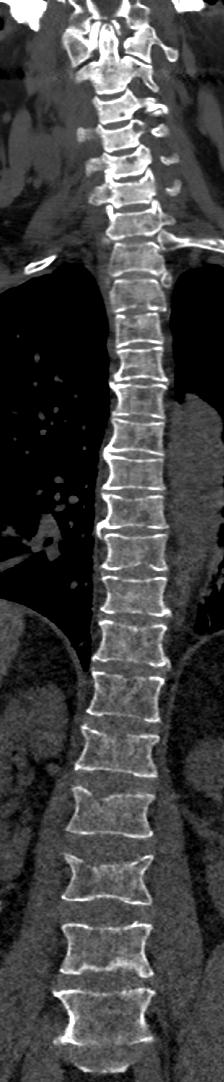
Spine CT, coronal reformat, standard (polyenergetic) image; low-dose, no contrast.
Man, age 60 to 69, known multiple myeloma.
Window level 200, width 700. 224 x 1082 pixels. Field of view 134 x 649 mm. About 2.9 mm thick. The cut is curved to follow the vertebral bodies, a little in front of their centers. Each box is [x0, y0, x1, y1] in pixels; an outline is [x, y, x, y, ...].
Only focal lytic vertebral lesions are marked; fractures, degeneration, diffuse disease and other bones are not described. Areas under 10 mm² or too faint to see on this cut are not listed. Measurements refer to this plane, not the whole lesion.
Levels shown: C1 to L5.
Vertebrae:
C1: [62, 25, 177, 66]; C2: [77, 24, 157, 93]; C3: [93, 89, 166, 123]; C4: [77, 111, 168, 152]; C5: [86, 145, 178, 178]; C6: [88, 169, 180, 207]; C7: [106, 200, 174, 239]; T1: [109, 242, 164, 276]; T2: [110, 279, 165, 311]; T3: [114, 313, 163, 346]; T4: [114, 347, 167, 380]; T5: [111, 384, 165, 417]; T6: [104, 419, 164, 454]; T7: [103, 454, 164, 489]; T8: [96, 494, 167, 530]; T9: [98, 533, 167, 570]; T10: [100, 577, 168, 616]; T11: [92, 620, 169, 666]; T12: [86, 671, 164, 722]; L1: [75, 725, 159, 777]; L2: [67, 786, 154, 837]; L3: [62, 854, 152, 904]; L4: [60, 923, 152, 977]; L5: [54, 988, 154, 1044]
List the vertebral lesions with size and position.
Focal lytic lesion, 6 x 5 mm, at [132, 123, 139, 131].
Focal lytic lesion, 7 x 3 mm, at [126, 157, 136, 162].
Focal lytic lesion, 6 x 2 mm, at [127, 248, 137, 251].
Focal lytic lesion, 7 x 4 mm, at [153, 262, 162, 268].
Focal lytic lesion, 7 x 5 mm, seen as 2 separate areas, of which the first was measured, [122, 297, 133, 305] and [115, 287, 119, 293].
Focal lytic lesion, 8 x 5 mm, at [151, 297, 163, 305].
Focal lytic lesion, 25 x 9 mm, at [119, 324, 158, 339].
Focal lytic lesion, 9 x 5 mm, at [122, 368, 136, 376].
Focal lytic lesion, 5 x 2 mm, at [128, 353, 135, 356].
Focal lytic lesion, 8 x 4 mm, at [149, 351, 157, 363].
Focal lytic lesion, 10 x 7 mm, seen as 2 separate areas, of which the first was measured, [136, 389, 152, 400] and [152, 396, 157, 411].
Focal lytic lesion, 5 x 4 mm, at [127, 430, 134, 438].
Focal lytic lesion, 12 x 9 mm, at [139, 435, 157, 449].
Focal lytic lesion, 7 x 6 mm, at [141, 475, 151, 486].
Focal lytic lesion, 14 x 8 mm, seen as 2 separate areas, of which the first was measured, [113, 500, 134, 512] and [121, 512, 131, 517].
Focal lytic lesion, 10 x 8 mm, at [138, 511, 151, 525].
Focal lytic lesion, 12 x 9 mm, at [142, 547, 158, 564].
Focal lytic lesion, 8 x 6 mm, at [130, 633, 141, 644].
Focal lytic lesion, 18 x 10 mm, outline [139, 691, 142, 695, 141, 698, 149, 703, 151, 707, 150, 717, 141, 717, 138, 715, 138, 707, 136, 705, 137, 703, 130, 700, 133, 697, 132, 695].
Focal lytic lesion, 12 x 7 mm, at [85, 745, 98, 759].
Focal lytic lesion, 10 x 8 mm, at [78, 883, 92, 896].
Focal lytic lesion, 6 x 3 mm, at [91, 930, 100, 935].
Focal lytic lesion, 20 x 9 mm, at [115, 927, 145, 943].